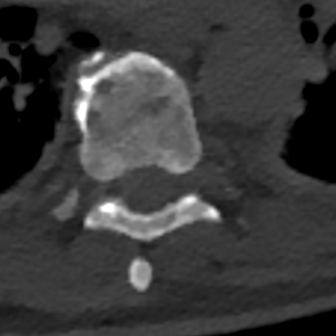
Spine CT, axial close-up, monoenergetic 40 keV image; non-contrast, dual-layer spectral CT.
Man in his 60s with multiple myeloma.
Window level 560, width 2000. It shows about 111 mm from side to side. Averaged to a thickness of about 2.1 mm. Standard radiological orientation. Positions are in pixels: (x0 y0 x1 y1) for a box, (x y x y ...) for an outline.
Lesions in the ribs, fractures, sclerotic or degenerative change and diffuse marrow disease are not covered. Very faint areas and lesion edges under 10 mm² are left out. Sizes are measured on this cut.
The slice lies in the thoracic spine.
Vertebra: (75 52 219 237).
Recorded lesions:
Osteolytic lesion, 6 x 4 mm, at (87 111 100 125). Osteolytic lesion, 6 x 4 mm, at (95 80 112 92). Osteolytic lesion, 10 x 4 mm, at (140 96 168 113).
Total: three osteolytic lesions. The largest measures 10 x 4 mm.